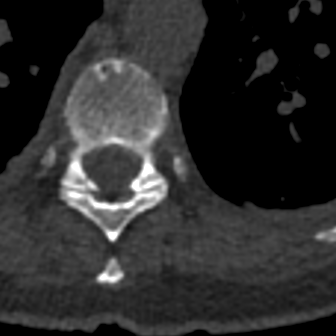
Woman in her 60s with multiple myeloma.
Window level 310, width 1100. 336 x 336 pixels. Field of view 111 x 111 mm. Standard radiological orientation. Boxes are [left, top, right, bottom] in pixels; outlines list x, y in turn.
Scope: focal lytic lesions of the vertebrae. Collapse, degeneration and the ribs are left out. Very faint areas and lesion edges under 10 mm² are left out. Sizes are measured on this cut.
Axial CT slice, enlarged on the vertebra, conventional reconstruction; low-dose technique without contrast.
Thoracic spine.
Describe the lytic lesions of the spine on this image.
No lytic lesion was outlined on this cut.